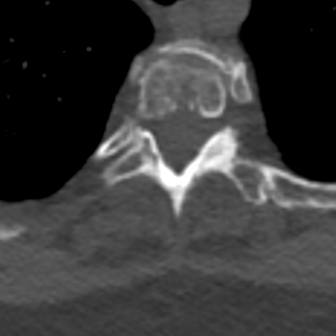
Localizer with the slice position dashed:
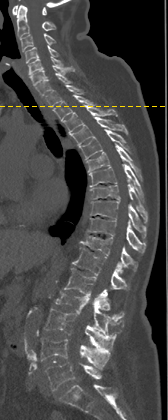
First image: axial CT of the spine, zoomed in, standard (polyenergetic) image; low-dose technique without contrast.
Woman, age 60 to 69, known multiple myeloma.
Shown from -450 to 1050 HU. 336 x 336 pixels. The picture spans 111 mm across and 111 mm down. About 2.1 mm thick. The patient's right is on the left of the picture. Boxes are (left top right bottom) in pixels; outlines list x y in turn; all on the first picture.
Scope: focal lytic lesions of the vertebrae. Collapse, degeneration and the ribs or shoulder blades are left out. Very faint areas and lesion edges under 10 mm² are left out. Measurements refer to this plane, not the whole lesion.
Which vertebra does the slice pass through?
Levels in the slice: T1, T2 and T3.
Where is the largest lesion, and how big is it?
Focal osteolytic lesion, 4 x 3 mm, at (208 83 216 93).